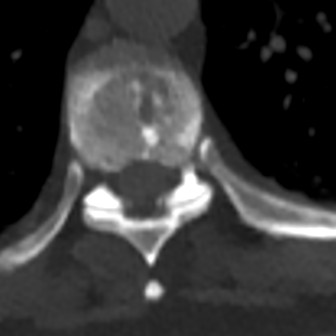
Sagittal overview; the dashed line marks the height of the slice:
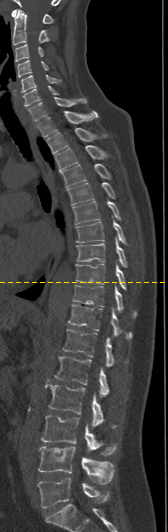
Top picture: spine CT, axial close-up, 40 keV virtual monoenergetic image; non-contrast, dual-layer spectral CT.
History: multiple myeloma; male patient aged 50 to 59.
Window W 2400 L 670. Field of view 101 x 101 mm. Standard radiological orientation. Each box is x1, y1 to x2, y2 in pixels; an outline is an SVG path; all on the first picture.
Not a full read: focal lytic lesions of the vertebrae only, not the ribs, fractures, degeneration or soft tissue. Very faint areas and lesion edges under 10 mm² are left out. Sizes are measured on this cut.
Levels in the slice: T9 and T10.
The vertebra's cross-section is at x1=68 y1=78 x2=213 y2=265.
Recorded lesions:
No lytic lesion was outlined on this cut.